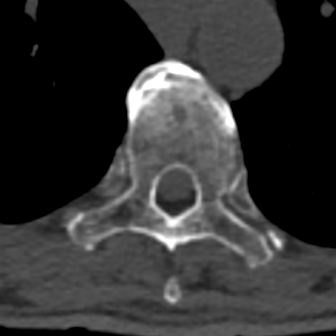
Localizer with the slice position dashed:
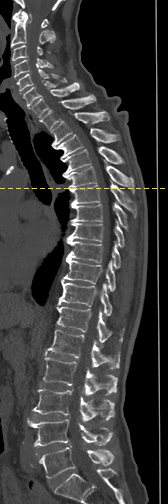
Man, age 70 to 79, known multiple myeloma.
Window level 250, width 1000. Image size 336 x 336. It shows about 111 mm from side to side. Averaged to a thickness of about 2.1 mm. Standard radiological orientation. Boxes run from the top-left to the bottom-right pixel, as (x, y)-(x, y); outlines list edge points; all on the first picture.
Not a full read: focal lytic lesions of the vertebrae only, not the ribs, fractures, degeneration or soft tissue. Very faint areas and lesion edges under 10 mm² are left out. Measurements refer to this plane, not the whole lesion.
First image: axial CT slice, enlarged on the vertebra, standard (polyenergetic) image; unenhanced low-dose dual-energy scan.
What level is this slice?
The slice cuts parts of T5 and T6.
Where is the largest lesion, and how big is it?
No lytic lesion was outlined on this cut.